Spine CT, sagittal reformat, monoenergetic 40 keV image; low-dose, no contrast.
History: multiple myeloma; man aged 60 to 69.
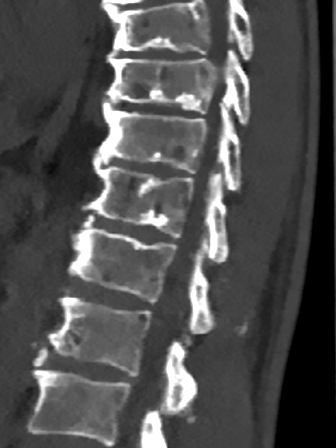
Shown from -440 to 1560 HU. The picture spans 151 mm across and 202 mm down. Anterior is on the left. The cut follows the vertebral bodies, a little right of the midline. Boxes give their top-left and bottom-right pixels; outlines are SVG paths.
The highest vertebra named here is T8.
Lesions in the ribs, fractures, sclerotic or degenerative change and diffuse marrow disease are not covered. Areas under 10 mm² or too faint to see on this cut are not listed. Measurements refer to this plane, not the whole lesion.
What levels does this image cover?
Vertebrae in view: T8 to L2.
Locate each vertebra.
T8: x1=104 y1=0 x2=251 y2=58; T9: x1=108 y1=50 x2=248 y2=122; T10: x1=95 y1=100 x2=240 y2=190; T11: x1=85 y1=163 x2=227 y2=262; T12: x1=69 y1=228 x2=212 y2=333; L1: x1=35 y1=296 x2=196 y2=412; L2: x1=28 y1=370 x2=166 y2=447
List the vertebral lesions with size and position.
Lytic lesion, 4 mm, at x1=141 y1=18 x2=149 y2=27.
Lytic lesion, 8 mm, at x1=132 y1=83 x2=149 y2=96.
Lytic lesion, 5 mm, at x1=160 y1=68 x2=168 y2=78.
Lytic lesion, 7 mm, at x1=171 y1=146 x2=185 y2=160.
Lytic lesion, 7 mm, at x1=67 y1=332 x2=81 y2=343.